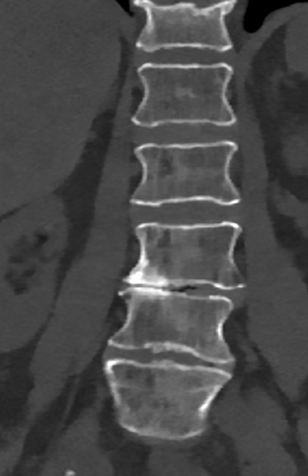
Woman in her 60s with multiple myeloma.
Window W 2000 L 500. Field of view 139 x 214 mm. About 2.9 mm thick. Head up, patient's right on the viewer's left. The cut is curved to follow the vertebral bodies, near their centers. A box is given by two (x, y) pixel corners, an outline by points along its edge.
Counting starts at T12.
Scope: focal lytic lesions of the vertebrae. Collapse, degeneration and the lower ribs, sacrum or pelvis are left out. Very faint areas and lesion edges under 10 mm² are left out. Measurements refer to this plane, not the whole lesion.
Coronal CT reformat of the spine, virtual monoenergetic reconstruction at 40 keV; unenhanced low-dose dual-energy scan.
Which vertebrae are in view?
Vertebrae in view: T12 to L5.
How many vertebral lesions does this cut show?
Nine osteolytic lesions.
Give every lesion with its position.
Osteolytic lesion, 13 x 7 mm, at (153, 93)-(180, 108).
Osteolytic lesion, 11 x 9 mm, at (193, 82)-(217, 102).
Osteolytic lesion, 10 x 6 mm, at (158, 157)-(171, 175).
Osteolytic lesion, 8 x 6 mm, seen as 2 separate areas, of which the first was measured, (158, 230)-(170, 247) and (147, 228)-(151, 239).
Osteolytic lesion, 6 x 4 mm, at (211, 268)-(219, 279).
Osteolytic lesion, 6 x 4 mm, at (232, 272)-(241, 283).
Osteolytic lesion, 4 x 4 mm, at (127, 370)-(135, 378).
Osteolytic lesion, 5 x 4 mm, at (145, 376)-(154, 387).
Osteolytic lesion, 5 x 2 mm, at (188, 379)-(199, 383).